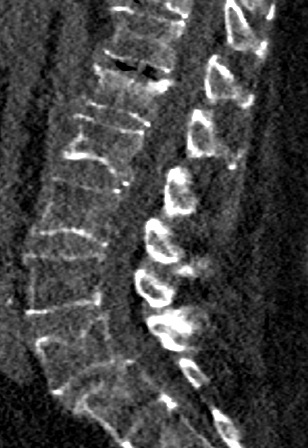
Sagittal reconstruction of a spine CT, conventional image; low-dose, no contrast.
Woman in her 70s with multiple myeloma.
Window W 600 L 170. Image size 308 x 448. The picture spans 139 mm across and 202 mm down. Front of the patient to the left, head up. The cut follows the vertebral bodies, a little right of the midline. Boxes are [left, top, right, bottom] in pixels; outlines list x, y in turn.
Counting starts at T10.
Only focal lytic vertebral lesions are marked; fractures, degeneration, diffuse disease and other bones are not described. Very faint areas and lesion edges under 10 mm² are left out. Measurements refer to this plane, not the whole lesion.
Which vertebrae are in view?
Levels shown: T10 to L5.
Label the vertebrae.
T10: [241, 0, 274, 17]
T11: [155, 0, 267, 56]
T12: [105, 7, 253, 108]
L1: [84, 66, 234, 168]
L2: [63, 114, 195, 215]
L3: [32, 179, 203, 268]
L4: [24, 254, 193, 313]
L5: [35, 315, 199, 393]
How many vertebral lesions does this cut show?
One focal osteolytic lesion.
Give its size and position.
1.1 x 0.4 cm focal osteolytic lesion, at [90, 327, 104, 350].